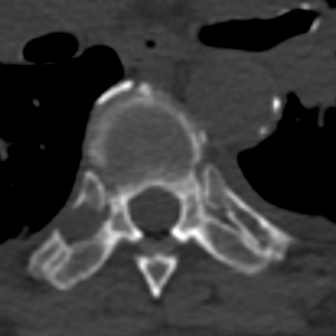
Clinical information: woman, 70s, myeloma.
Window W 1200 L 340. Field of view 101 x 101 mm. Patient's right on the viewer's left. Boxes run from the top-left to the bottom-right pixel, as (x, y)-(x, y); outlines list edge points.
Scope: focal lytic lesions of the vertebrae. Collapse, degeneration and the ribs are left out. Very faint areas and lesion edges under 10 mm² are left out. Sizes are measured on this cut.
Spine CT, axial close-up, conventional image; low-dose, no contrast.
Thoracic spine.
The vertebra's cross-section is at (46, 84)-(266, 289).
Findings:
No focal lytic lesion is marked on this image.